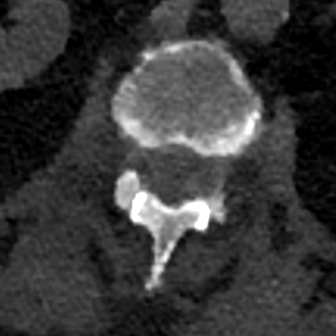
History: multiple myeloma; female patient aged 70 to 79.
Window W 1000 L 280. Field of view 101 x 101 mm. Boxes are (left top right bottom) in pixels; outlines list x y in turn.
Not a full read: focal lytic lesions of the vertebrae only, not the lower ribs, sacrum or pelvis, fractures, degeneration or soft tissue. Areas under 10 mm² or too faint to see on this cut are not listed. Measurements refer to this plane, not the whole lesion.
Spine CT, axial close-up, virtual monoenergetic reconstruction at 40 keV; non-contrast, dual-layer spectral CT.
Region: lumbar spine.
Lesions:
No focal lytic lesion is marked on this image.